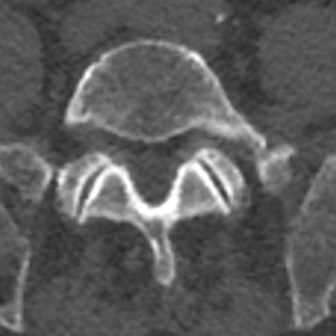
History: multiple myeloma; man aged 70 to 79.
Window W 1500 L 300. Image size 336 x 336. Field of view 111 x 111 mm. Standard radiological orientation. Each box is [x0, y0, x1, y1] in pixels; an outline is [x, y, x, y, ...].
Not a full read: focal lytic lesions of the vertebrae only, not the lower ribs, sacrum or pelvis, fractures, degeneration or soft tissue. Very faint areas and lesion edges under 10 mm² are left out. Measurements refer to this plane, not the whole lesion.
Spine CT, axial close-up, standard (polyenergetic) image; unenhanced low-dose dual-energy scan.
The slice lies in the lumbar spine.
This is L5.
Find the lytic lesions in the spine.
No focal lytic lesion is marked on this image.